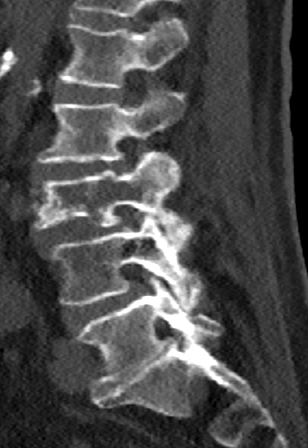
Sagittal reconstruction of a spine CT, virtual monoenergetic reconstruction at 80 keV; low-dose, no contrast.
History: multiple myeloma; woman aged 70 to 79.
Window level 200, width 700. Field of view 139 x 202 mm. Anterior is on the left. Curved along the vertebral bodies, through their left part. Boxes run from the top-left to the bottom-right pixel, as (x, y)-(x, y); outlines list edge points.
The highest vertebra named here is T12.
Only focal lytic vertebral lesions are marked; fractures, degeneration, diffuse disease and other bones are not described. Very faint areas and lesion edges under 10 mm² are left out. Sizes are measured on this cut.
The image shows T12 to L5.
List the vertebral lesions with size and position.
| Label | Size on this cut | Position |
|---|---|---|
| focal osteolytic lesion | 39 x 13 mm | outline (100, 180) (112, 180) (115, 183) (125, 182) (132, 188) (140, 188) (141, 198) (139, 200) (117, 199) (104, 206) (95, 207) (93, 210) (82, 202) (62, 205) (62, 197) (56, 191) (58, 188) (87, 184) (84, 193) (90, 198) (92, 189) (98, 185) |
| focal osteolytic lesion | 8 x 5 mm | seen as 2 separate areas, of which the first was measured, (136, 240)-(153, 252) and (123, 243)-(134, 253) |